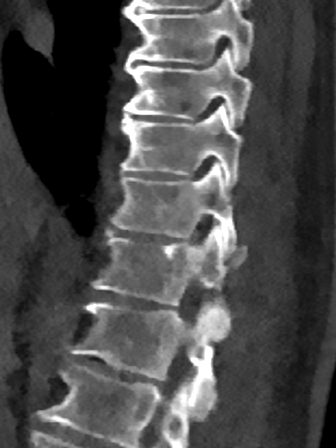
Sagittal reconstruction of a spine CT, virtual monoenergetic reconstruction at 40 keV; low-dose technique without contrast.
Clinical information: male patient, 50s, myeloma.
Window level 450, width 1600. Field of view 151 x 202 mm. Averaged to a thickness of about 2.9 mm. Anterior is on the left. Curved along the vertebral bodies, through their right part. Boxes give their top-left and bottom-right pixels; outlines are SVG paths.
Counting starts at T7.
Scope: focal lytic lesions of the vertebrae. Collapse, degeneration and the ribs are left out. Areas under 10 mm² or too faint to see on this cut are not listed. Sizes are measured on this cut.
Vertebrae in view: T7 to L3.
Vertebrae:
T7: x1=126 y1=0 x2=249 y2=11
T8: x1=124 y1=0 x2=253 y2=67
T9: x1=124 y1=49 x2=251 y2=124
T10: x1=122 y1=106 x2=242 y2=184
T11: x1=111 y1=163 x2=236 y2=252
T12: x1=93 y1=226 x2=246 y2=341
L1: x1=70 y1=304 x2=216 y2=418
L2: x1=37 y1=366 x2=190 y2=447
L3: x1=33 y1=432 x2=80 y2=447
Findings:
| Finding | Size | Location |
|---|---|---|
| osteolytic lesion | 0.7 x 0.4 cm | x1=182 y1=49 x2=196 y2=57 |
| osteolytic lesion | 1.3 x 0.7 cm | x1=162 y1=71 x2=190 y2=85 |
| osteolytic lesion | 0.6 x 0.4 cm | x1=180 y1=102 x2=190 y2=112 |